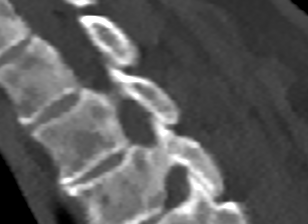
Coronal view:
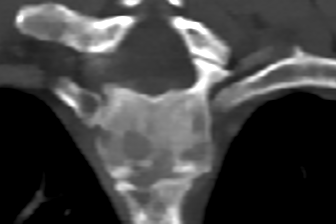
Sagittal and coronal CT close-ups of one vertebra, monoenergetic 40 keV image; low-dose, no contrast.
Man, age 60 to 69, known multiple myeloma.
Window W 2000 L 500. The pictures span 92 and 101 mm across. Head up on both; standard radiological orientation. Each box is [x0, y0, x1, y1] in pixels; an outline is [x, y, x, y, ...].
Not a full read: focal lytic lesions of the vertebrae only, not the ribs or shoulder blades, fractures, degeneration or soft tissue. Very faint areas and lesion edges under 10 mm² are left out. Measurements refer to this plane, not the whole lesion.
Cervical and thoracic spine.
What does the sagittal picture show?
1.0 x 0.5 cm osteolytic lesion, at [20, 86, 37, 117]. Osteolytic lesion, 1.0 x 0.8 cm, at [73, 130, 104, 157].
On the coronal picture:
Osteolytic lesion, 1.1 x 0.8 cm, seen as 2 separate areas, of which the first was measured, [124, 130, 151, 165] and [101, 130, 110, 146]. 1.0 x 0.5 cm osteolytic lesion, at [182, 142, 211, 159]. 0.5 x 0.3 cm osteolytic lesion, at [194, 114, 204, 129]. 0.8 x 0.6 cm osteolytic lesion, at [129, 182, 150, 205].